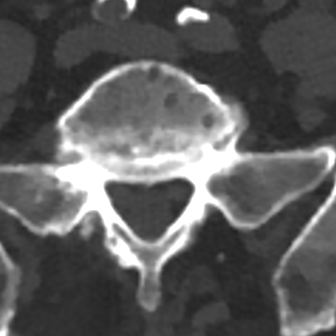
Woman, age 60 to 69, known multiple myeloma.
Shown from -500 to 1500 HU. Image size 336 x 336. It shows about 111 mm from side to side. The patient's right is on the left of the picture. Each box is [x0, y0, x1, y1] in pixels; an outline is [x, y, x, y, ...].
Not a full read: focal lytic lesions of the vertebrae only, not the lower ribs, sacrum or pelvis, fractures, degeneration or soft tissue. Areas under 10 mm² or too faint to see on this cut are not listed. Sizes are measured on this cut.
Axial CT of the spine, zoomed in, 40 keV virtual monoenergetic image; unenhanced low-dose dual-energy scan.
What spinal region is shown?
Region: lumbar spine.
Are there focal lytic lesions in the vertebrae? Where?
- Lytic lesion, 5 x 3 mm, at [147, 68, 157, 80].
- Lytic lesion, 5 x 3 mm, at [165, 93, 176, 105].